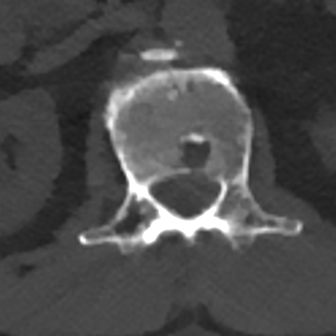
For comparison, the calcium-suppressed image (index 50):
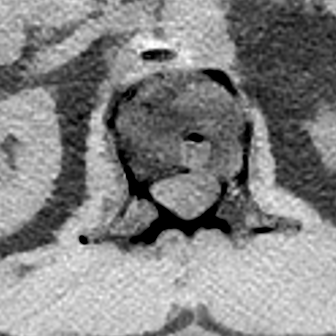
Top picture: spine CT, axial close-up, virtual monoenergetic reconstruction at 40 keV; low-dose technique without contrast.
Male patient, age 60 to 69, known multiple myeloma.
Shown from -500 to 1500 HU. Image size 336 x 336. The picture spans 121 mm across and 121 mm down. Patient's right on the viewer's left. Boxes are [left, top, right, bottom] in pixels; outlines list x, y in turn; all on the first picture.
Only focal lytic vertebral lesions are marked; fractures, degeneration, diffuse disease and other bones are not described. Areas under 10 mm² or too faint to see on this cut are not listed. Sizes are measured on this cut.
Region: lumbar spine.
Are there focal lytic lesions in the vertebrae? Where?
13 mm focal lytic lesion, at [116, 204, 144, 232]. Focal lytic lesion, 12 mm, at [181, 141, 209, 167].
Summary: two focal lytic lesions.